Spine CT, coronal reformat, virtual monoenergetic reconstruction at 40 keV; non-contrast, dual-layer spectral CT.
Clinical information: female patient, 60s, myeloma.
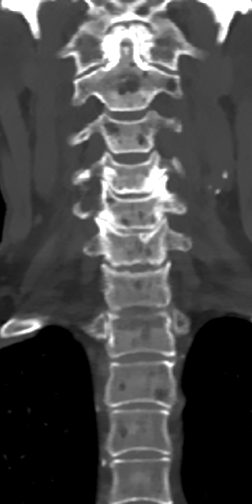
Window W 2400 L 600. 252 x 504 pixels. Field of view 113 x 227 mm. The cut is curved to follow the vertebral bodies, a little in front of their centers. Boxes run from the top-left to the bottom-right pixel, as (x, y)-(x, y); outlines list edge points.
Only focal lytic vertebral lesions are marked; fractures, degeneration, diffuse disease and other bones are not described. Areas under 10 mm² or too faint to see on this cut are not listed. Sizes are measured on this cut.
Levels shown: C1 to T4.
Spine lesions on this image:
Lytic lesion, 11 x 9 mm, at (117, 75)-(139, 94). Lytic lesion, 7 x 5 mm, at (105, 122)-(118, 133). Lytic lesion, 5 x 4 mm, at (137, 135)-(146, 144). Lytic lesion, 4 x 3 mm, at (134, 280)-(141, 288). Lytic lesion, 8 x 3 mm, at (142, 321)-(149, 337). Lytic lesion, 7 x 5 mm, at (154, 389)-(168, 399). 8 x 4 mm lytic lesion, at (117, 420)-(126, 437).
Total: seven lytic lesions. The largest measures 11 x 9 mm.